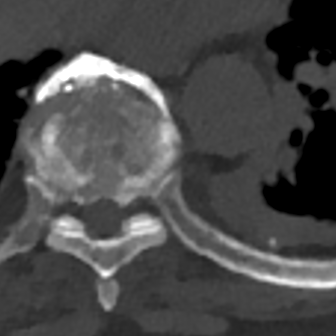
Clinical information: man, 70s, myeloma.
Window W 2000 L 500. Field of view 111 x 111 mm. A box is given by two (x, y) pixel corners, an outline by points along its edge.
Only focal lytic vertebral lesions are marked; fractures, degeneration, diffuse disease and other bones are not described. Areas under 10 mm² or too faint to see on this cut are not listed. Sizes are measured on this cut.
Axial CT slice, enlarged on the vertebra, monoenergetic 40 keV image; non-contrast, dual-layer spectral CT.
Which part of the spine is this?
The slice lies in the thoracic spine.
Levels in the slice: T7, T8 and T9.
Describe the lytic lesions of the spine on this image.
No focal lytic lesion is marked on this image.